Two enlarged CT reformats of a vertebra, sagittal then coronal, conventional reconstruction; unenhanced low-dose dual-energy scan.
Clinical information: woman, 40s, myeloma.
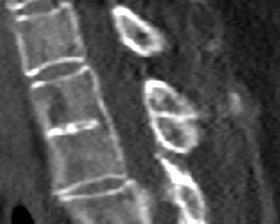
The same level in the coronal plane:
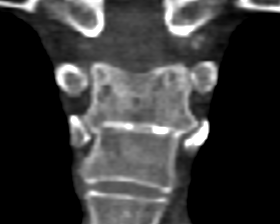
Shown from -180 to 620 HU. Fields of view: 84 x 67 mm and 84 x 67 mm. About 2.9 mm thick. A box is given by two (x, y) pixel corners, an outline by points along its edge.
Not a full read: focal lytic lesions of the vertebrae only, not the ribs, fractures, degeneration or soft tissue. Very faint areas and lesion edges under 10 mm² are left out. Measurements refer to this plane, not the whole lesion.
Thoracic spine.
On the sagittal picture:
11 mm lytic lesion, at (48, 89)-(66, 124).
6 mm lytic lesion, at (86, 105)-(102, 120).
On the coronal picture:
8 mm lytic lesion, at (130, 109)-(155, 120).
6 mm lytic lesion, at (104, 135)-(119, 152).
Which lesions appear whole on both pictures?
Sagittal (86, 105)-(102, 120) matches coronal (130, 109)-(155, 120); AP 5 mm, transverse 8 mm, craniocaudal 5 mm.